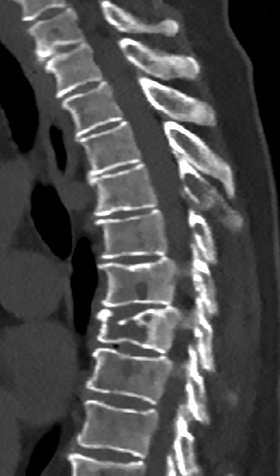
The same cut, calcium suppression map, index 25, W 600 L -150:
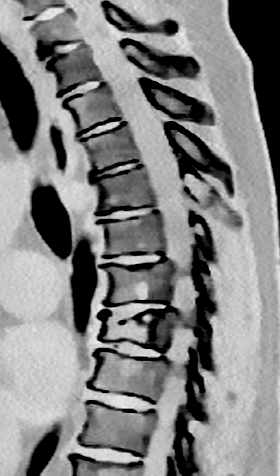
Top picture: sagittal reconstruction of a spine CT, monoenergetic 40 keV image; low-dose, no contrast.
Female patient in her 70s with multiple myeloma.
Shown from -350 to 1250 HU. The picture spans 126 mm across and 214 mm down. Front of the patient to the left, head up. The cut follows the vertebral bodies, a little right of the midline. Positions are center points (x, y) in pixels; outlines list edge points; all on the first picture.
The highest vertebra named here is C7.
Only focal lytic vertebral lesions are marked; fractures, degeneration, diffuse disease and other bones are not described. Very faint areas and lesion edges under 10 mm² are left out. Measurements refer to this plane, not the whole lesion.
Levels shown: C7 to T11.
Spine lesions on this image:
- 15 by 6 mm focal lytic lesion, outline (185, 174) (192, 175) (200, 182) (204, 189) (204, 200) (200, 200) (196, 194) (191, 192) (184, 180).
- 8 by 5 mm focal lytic lesion, at center (142, 290).
- 20 by 10 mm focal lytic lesion, at center (126, 329).
- 7 by 3 mm focal lytic lesion, at center (127, 368).